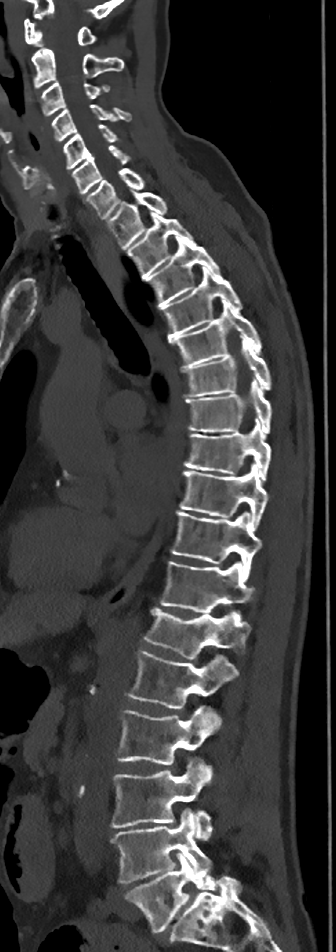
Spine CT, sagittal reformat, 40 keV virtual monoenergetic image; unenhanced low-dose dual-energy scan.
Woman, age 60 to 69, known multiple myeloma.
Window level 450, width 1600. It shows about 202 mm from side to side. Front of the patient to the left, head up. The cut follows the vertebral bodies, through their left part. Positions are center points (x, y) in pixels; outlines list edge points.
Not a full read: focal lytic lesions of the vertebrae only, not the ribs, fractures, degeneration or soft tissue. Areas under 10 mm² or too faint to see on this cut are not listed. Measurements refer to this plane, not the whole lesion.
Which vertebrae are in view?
Levels shown: C1 to L5.
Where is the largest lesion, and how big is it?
Focal osteolytic lesion, 18 by 6 mm, at center (153, 680).
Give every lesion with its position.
Focal osteolytic lesion, 8 by 4 mm, at center (51, 93).
Focal osteolytic lesion, 7 by 4 mm, at center (76, 146).
Focal osteolytic lesion, 6 by 4 mm, at center (105, 190).
Focal osteolytic lesion, 12 by 5 mm, at center (120, 231).
Focal osteolytic lesion, 10 by 8 mm, at center (155, 239).
Focal osteolytic lesion, 8 by 4 mm, at center (200, 496).
Focal osteolytic lesion, 10 by 3 mm, at center (220, 533).
Focal osteolytic lesion, 11 by 7 mm, at center (176, 574).
Focal osteolytic lesion, 18 by 6 mm, at center (153, 680).
Focal osteolytic lesion, 6 by 5 mm, at center (169, 902).